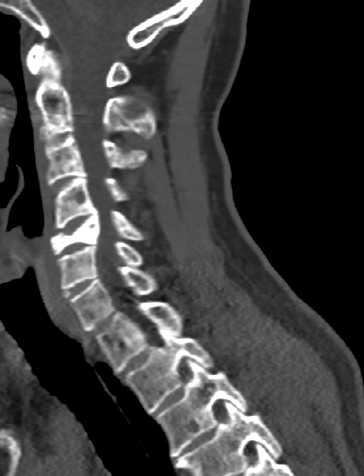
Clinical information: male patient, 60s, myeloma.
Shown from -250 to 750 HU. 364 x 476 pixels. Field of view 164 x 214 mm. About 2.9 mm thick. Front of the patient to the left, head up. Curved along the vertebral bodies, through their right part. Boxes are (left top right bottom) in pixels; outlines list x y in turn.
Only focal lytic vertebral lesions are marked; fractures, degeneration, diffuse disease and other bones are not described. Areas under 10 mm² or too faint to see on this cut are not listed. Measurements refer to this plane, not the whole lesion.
Sagittal CT reformat of the spine, standard (polyenergetic) image; low-dose, no contrast.
The image shows C1 to T5.
Levels:
C1: (27 44 130 85)
C2: (35 54 156 138)
C3: (46 136 145 183)
C4: (55 178 126 227)
C5: (50 212 142 254)
C6: (57 242 141 294)
C7: (70 266 154 330)
T1: (97 302 182 371)
T2: (126 330 212 412)
T3: (157 362 246 455)
T4: (176 403 282 475)
T5: (244 446 295 475)
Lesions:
[{"label": "osteolytic lesion", "size": "6 x 4 mm", "location": "(46 98 58 107)"},
{"label": "osteolytic lesion", "size": "5 x 4 mm", "location": "(75 192 84 202)"},
{"label": "osteolytic lesion", "size": "6 x 4 mm", "location": "(103 335 116 343)"},
{"label": "osteolytic lesion", "size": "6 x 4 mm", "location": "(187 421 197 431)"},
{"label": "osteolytic lesion", "size": "4 x 3 mm", "location": "(229 441 236 449)"}]